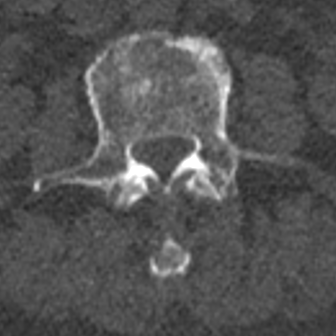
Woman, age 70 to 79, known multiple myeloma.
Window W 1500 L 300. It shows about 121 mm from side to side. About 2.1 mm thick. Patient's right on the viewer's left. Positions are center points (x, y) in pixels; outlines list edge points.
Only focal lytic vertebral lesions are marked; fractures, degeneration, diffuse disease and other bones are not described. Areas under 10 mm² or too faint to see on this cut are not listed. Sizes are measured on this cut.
Transverse CT image centered on the spine, conventional image; low-dose technique without contrast.
The slice lies in the lumbar spine.
Levels in the slice: L2 and L3.
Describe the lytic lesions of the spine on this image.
Lytic lesion, 10 x 7 mm, at center (99, 167); attenuation near 20 HU. 16 x 7 mm lytic lesion, seen as 2 separate areas, of which the first was measured, outline (118, 83) (121, 86) (118, 92) (113, 95) (118, 100) (116, 104) (118, 115) (110, 116) (108, 118) (110, 125) (107, 126) (101, 108) (104, 104) (104, 97) and center (107, 61); attenuation near 50 HU.
In all, two lytic lesions on this image. The largest measures 16 x 7 mm.